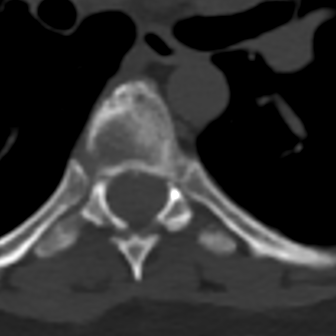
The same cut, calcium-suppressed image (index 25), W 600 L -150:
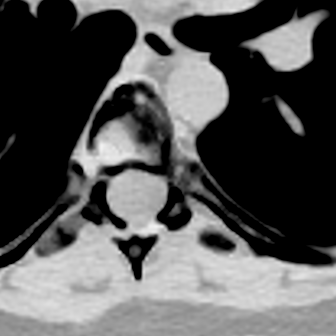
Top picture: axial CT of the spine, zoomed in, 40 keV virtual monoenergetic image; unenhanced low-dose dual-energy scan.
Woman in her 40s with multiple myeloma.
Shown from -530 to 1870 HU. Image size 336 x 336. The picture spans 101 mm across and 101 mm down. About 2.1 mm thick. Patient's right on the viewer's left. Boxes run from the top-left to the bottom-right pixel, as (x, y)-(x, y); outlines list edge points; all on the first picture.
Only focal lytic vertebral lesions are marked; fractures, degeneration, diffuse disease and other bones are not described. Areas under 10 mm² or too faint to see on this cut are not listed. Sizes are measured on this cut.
Thoracic spine.
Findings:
No lytic lesion is recorded on this cut.